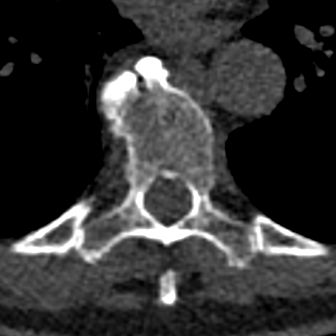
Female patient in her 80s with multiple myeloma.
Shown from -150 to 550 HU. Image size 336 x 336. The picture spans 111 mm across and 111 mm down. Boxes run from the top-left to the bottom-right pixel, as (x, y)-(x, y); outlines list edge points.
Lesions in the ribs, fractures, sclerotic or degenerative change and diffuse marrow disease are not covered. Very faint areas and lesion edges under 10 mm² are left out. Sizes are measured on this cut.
Transverse CT image centered on the spine, conventional image; low-dose technique without contrast.
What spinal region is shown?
Thoracic spine.
The slice cuts parts of T8 and T9.
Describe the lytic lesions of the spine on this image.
No focal lytic lesion is marked on this image.